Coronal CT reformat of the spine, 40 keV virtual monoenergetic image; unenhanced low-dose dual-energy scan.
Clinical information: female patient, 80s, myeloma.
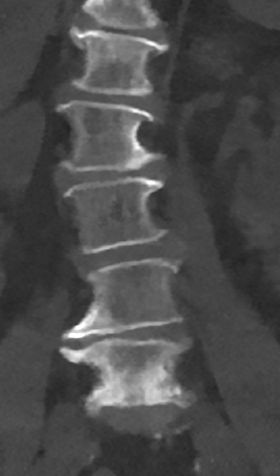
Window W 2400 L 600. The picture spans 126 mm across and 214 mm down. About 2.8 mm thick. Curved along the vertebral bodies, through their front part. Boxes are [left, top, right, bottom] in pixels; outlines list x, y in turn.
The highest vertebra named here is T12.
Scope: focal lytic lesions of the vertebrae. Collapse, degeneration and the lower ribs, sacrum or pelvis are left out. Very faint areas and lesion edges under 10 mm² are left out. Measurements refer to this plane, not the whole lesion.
Vertebrae in view: T12 to L5.
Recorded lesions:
12 by 6 mm focal osteolytic lesion, at [110, 193, 123, 220].
7 by 5 mm focal osteolytic lesion, at [129, 205, 140, 220].
9 by 5 mm focal osteolytic lesion, at [133, 266, 150, 276].